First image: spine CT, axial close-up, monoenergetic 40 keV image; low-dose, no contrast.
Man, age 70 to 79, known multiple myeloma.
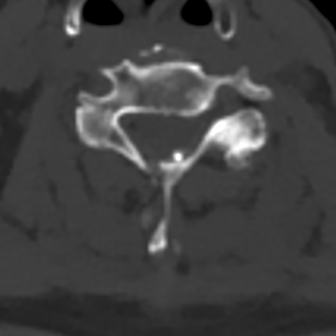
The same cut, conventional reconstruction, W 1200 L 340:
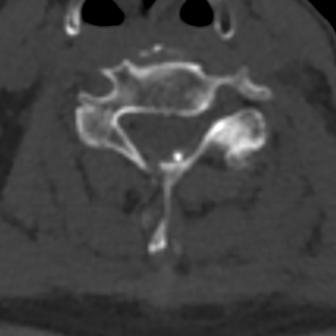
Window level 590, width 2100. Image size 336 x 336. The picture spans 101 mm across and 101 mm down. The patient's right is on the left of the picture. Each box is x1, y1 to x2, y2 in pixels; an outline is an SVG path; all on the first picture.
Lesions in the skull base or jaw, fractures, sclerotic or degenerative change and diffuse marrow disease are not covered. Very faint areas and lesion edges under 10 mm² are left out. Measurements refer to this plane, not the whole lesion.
Cervical spine.
The slice cuts parts of C5 and C6.
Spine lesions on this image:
[{"label": "lytic lesion", "size": "1.6 x 0.7 cm", "location": "outline M187 82L190 84L182 96L185 102L182 106L143 105L139 101L140 94L148 89L162 88L166 94H171Z"}]